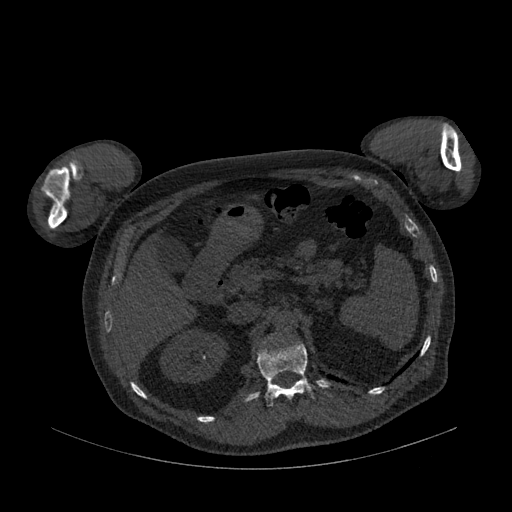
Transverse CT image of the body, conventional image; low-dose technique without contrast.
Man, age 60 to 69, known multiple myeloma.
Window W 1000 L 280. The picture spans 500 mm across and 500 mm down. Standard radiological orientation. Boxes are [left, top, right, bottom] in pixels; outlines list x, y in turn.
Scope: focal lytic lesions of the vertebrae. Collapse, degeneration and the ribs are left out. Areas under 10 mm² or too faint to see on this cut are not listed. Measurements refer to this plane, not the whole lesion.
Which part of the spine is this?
Region: thoracic spine.
Vertebra: [257, 345, 314, 405].
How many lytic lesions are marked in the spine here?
No lytic lesion is recorded on this cut.